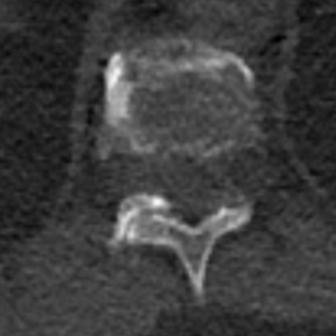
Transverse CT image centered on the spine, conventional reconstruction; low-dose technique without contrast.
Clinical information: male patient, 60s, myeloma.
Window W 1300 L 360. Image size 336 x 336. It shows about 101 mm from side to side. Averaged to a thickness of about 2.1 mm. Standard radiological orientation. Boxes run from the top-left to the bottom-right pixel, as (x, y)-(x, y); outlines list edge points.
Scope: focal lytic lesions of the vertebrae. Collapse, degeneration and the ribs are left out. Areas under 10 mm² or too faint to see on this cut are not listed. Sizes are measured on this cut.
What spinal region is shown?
The slice lies in the thoracic spine.
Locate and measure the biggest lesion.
No lytic lesion was outlined on this cut.